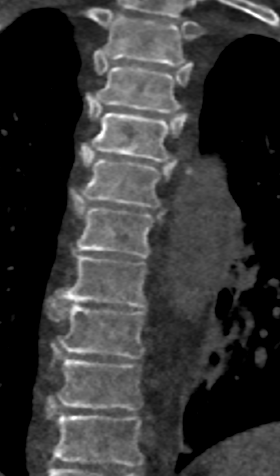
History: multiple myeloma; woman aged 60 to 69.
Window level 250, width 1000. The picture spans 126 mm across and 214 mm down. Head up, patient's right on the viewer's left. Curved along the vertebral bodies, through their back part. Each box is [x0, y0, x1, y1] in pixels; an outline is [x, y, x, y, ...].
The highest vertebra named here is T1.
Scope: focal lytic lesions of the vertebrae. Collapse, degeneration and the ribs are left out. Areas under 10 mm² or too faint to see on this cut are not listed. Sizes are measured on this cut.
Spine CT, coronal reformat, conventional reconstruction; non-contrast, dual-layer spectral CT.
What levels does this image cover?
The image shows T1 to T11.
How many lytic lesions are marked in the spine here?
Four lytic lesions.
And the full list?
7 mm lytic lesion, at [121, 124, 134, 137].
10 mm lytic lesion, at [123, 267, 143, 281].
6 mm lytic lesion, at [127, 324, 136, 335].
10 mm lytic lesion, at [117, 421, 134, 439].